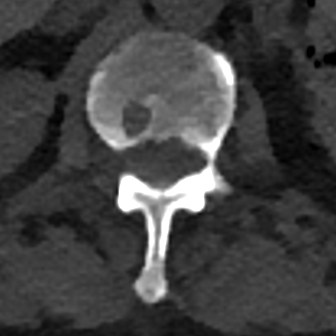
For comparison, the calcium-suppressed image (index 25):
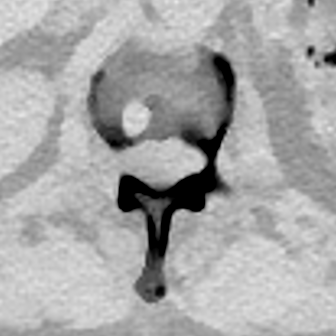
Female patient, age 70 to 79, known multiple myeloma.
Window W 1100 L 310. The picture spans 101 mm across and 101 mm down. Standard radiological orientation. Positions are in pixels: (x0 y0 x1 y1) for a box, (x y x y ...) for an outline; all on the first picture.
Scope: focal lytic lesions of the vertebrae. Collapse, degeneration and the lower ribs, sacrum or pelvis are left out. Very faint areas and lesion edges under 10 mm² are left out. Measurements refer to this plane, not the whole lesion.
First image: spine CT, axial close-up, 40 keV virtual monoenergetic image; unenhanced low-dose dual-energy scan.
The slice lies in the lumbar spine.
The vertebra's cross-section is at (87 33 236 302).
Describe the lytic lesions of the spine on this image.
Focal lytic lesion, 11 x 8 mm, at (123 101 151 136).
In all, one focal lytic lesion on this image.